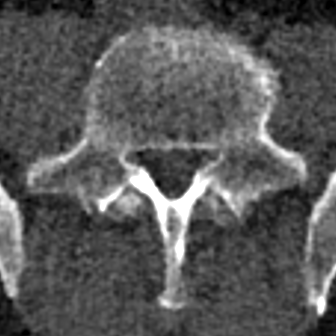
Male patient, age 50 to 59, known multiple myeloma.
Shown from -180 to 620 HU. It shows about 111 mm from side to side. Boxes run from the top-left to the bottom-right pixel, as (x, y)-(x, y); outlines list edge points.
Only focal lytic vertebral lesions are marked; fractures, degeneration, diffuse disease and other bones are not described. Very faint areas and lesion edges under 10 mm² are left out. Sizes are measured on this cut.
Axial CT slice, enlarged on the vertebra, conventional image; low-dose technique without contrast.
Lumbar spine.
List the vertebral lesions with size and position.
No focal lytic lesion is marked on this image.